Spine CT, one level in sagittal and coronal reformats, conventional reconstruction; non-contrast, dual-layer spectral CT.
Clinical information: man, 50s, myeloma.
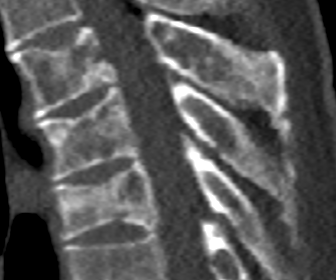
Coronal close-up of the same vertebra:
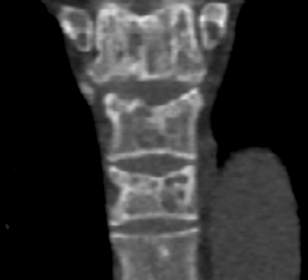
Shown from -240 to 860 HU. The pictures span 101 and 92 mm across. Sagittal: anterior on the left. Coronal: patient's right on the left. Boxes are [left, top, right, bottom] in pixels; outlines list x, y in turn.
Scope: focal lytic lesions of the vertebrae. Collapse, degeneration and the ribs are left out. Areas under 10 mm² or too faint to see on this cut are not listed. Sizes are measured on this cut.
The pictures show the thoracic spine.
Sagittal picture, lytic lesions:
- Focal lytic lesion, 13 by 8 mm, at [34, 61, 65, 102].
- Focal lytic lesion, 9 by 6 mm, at [70, 45, 89, 74].
- Focal lytic lesion, 22 by 14 mm, outline [107, 103, 111, 104, 107, 116, 96, 122, 92, 128, 95, 133, 115, 141, 113, 152, 109, 156, 79, 157, 75, 165, 70, 166, 67, 160, 79, 156, 73, 151, 76, 143, 70, 139, 70, 130, 84, 119, 94, 120, 102, 106].
- Focal lytic lesion, 8 by 5 mm, at [125, 173, 140, 200].
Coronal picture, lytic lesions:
- Focal lytic lesion, 7 by 4 mm, at [129, 33, 141, 54].
- Focal lytic lesion, 7 by 4 mm, at [146, 49, 160, 70].
- Focal lytic lesion, 4 by 3 mm, at [178, 51, 189, 63].
- Focal lytic lesion, 15 by 13 mm, at [119, 107, 164, 150].
- Focal lytic lesion, 7 by 5 mm, at [161, 194, 182, 212].
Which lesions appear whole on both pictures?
The lesion at [34, 61, 65, 102] (sagittal) is the one at [178, 51, 189, 63] (coronal): 9 mm front to back, 3 mm side to side, 12 mm tall.
Sagittal [70, 45, 89, 74] matches coronal [129, 33, 141, 54]; AP 6 mm, transverse 4 mm, craniocaudal 9 mm.
Sagittal [67, 103, 115, 166] matches coronal [119, 107, 164, 150]; AP 14 mm, transverse 14 mm, craniocaudal 19 mm.